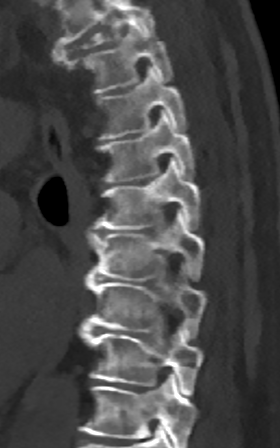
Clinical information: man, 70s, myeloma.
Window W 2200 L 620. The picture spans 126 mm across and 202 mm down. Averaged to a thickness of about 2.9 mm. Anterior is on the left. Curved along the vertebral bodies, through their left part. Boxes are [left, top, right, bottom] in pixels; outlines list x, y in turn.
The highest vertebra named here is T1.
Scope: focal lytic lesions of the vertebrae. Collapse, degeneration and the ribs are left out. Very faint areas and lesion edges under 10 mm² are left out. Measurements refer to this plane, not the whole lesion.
Sagittal reconstruction of a spine CT, monoenergetic 40 keV image; non-contrast, dual-layer spectral CT.
Levels shown: T1 to T11.
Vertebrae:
T1: [55, 0, 127, 43]
T2: [51, 0, 154, 64]
T3: [83, 23, 171, 92]
T4: [98, 68, 187, 139]
T5: [99, 111, 194, 182]
T6: [94, 159, 200, 228]
T7: [88, 210, 204, 280]
T8: [81, 277, 206, 337]
T9: [79, 329, 202, 395]
T10: [81, 375, 196, 447]
T11: [82, 427, 171, 447]
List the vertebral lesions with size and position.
No lytic lesion is recorded on this cut.